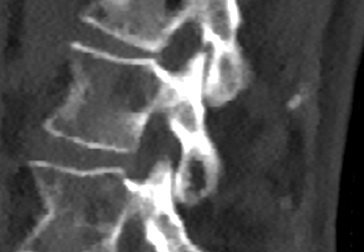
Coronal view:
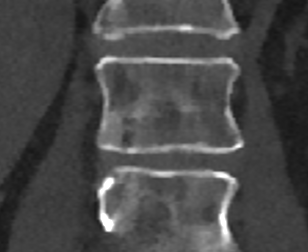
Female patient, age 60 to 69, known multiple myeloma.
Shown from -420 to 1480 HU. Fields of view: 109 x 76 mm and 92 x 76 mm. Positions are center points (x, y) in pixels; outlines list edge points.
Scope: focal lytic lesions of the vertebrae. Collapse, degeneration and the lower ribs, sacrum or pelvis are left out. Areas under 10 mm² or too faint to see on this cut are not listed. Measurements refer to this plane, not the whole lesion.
Two enlarged CT reformats of a vertebra, sagittal then coronal, 40 keV virtual monoenergetic image; unenhanced low-dose dual-energy scan.
The pictures show the thoracic and lumbar spine.
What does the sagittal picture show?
[{"label": "osteolytic lesion", "size": "partly shown", "location": "center (174, 6)"},
{"label": "osteolytic lesion", "size": "14 mm", "location": "outline (121, 69) (128, 71) (135, 83) (141, 83) (142, 93) (147, 101) (134, 112) (127, 98) (120, 98) (114, 93)"},
{"label": "osteolytic lesion", "size": "16 mm", "location": "outline (89, 201) (97, 209) (95, 214) (98, 217) (103, 210) (98, 201) (108, 201) (110, 209) (119, 211) (114, 219) (97, 225) (96, 228) (103, 235) (100, 241) (87, 248) (82, 243) (81, 233) (84, 227) (90, 225) (85, 221) (85, 210) (90, 207)"}]
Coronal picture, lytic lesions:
[{"label": "osteolytic lesion", "size": "10 mm", "location": "center (122, 82)"}]
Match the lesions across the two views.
The lesion at center (130, 90) (sagittal) is the one at center (122, 82) (coronal): 10 mm front to back, 7 mm side to side, 13 mm tall.